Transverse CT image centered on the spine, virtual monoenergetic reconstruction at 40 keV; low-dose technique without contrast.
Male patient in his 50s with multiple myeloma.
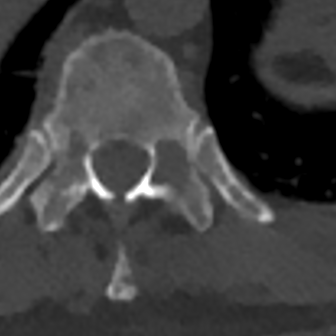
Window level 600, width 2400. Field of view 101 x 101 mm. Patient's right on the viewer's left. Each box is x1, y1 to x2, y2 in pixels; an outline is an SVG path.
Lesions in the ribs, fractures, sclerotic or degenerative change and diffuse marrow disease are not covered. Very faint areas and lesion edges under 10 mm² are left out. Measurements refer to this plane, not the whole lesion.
Region: thoracic spine.
Recorded lesions:
[{"label": "lytic lesion", "size": "9 mm", "location": "x1=68 y1=131 x2=87 y2=160"},
{"label": "lytic lesion", "size": "6 mm", "location": "in 2 parts (size of the first), x1=125 y1=47 x2=140 y2=67 and x1=93 y1=42 x2=105 y2=60"},
{"label": "lytic lesion", "size": "17 mm", "location": "x1=151 y1=140 x2=189 y2=191"}]